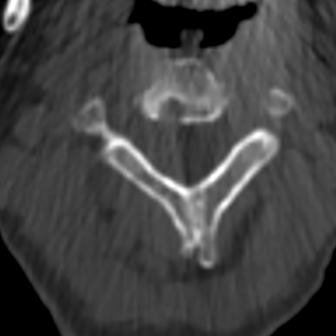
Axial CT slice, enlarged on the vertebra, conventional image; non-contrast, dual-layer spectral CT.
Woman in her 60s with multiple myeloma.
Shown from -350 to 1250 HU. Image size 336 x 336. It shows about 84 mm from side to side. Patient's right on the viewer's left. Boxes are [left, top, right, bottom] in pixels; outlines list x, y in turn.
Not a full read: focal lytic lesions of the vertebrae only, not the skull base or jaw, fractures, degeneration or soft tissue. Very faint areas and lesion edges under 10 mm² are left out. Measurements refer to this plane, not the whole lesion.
The slice passes through C2.
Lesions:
| Finding | Size | Location |
|---|---|---|
| osteolytic lesion | 0.6 x 0.5 cm | [165, 100, 185, 120] |